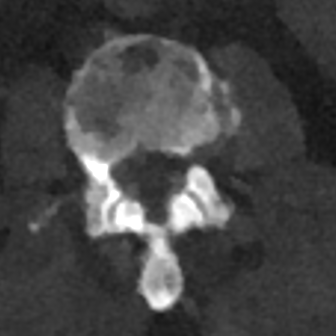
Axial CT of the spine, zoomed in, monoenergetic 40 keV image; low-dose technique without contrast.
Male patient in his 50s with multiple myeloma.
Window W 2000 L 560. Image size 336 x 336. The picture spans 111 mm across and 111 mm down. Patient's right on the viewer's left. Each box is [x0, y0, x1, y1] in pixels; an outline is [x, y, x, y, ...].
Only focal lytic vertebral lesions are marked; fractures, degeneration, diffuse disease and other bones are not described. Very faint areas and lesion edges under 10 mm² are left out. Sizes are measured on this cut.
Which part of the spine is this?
Region: lumbar spine.
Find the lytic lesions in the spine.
Focal lytic lesion, 14 by 10 mm, at [117, 43, 159, 75].